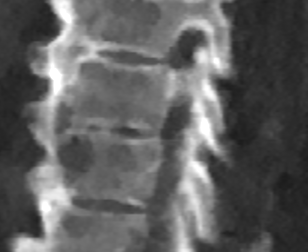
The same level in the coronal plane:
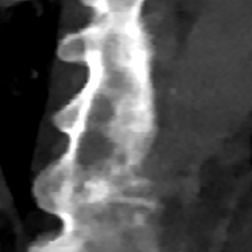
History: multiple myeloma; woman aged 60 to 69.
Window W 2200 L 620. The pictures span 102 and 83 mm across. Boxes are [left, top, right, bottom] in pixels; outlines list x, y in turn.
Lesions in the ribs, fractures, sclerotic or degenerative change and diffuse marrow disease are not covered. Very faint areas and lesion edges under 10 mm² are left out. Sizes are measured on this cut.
Sagittal and coronal CT close-ups of one vertebra, virtual monoenergetic reconstruction at 40 keV; unenhanced low-dose dual-energy scan.
Region: thoracic spine.
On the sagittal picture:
Focal lytic lesion, 5 by 3 mm, at [85, 12, 100, 24]. 10 by 6 mm focal lytic lesion, at [54, 103, 73, 131]. 12 by 11 mm focal lytic lesion, at [57, 136, 91, 171].
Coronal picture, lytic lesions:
9 by 7 mm focal lytic lesion, at [90, 96, 113, 122]. 14 by 11 mm focal lytic lesion, at [79, 127, 111, 168].
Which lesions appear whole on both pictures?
Sagittal [54, 103, 73, 131] matches coronal [90, 96, 113, 122]; AP 6 mm, transverse 8 mm, craniocaudal 9 mm.
Sagittal [57, 136, 91, 171] matches coronal [79, 127, 111, 168]; AP 11 mm, transverse 11 mm, craniocaudal 14 mm.